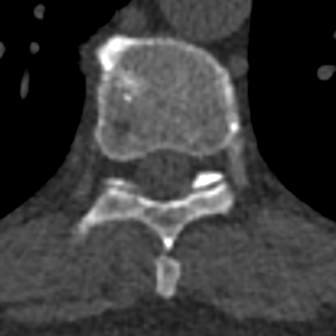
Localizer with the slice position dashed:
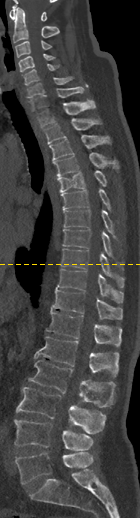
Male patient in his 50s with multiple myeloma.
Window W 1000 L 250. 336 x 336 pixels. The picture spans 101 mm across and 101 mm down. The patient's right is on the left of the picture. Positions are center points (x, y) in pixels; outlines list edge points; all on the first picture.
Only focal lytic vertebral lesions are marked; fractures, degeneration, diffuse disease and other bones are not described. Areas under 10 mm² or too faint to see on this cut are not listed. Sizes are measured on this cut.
First image: transverse CT image centered on the spine, conventional image; non-contrast, dual-layer spectral CT.
The slice cuts parts of T8, T9 and T10.
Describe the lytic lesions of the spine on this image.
6 x 5 mm lytic lesion, at center (121, 127).
Total: one lytic lesion.